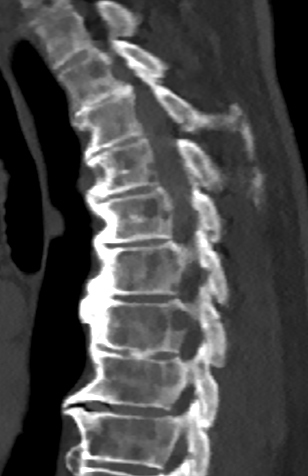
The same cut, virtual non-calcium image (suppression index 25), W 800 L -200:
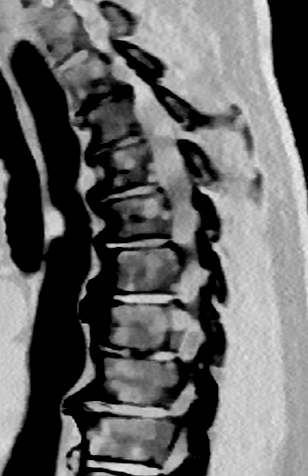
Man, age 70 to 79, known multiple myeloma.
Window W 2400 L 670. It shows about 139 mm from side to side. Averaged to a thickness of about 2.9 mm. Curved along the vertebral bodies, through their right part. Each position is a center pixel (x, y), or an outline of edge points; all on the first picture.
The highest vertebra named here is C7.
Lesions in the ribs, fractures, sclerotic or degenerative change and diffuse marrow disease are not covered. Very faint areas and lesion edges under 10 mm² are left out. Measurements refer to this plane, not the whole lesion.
Top picture: sagittal reconstruction of a spine CT, 40 keV virtual monoenergetic image; non-contrast, dual-layer spectral CT.
Vertebrae in view: C7 to T10.
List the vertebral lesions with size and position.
8 mm lytic lesion, at center (97, 69). Lytic lesion, 10 mm, at center (124, 159). Lytic lesion, 5 mm, at center (151, 167). 12 mm lytic lesion, in 2 parts (size of the first), center (149, 211) and center (164, 215). Lytic lesion, 12 mm, at center (153, 265). Lytic lesion, 6 mm, at center (122, 337). 10 mm lytic lesion, at center (158, 323). 10 mm lytic lesion, at center (177, 320). 15 mm lytic lesion, outline (103, 424) (106, 424) (108, 428) (107, 433) (109, 437) (117, 441) (117, 447) (102, 448) (96, 454) (92, 454) (90, 451) (92, 439) (88, 436) (88, 432) (99, 435) (103, 430).
Summary: nine lytic lesions. Largest: 15 mm.